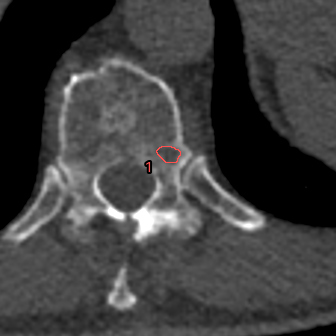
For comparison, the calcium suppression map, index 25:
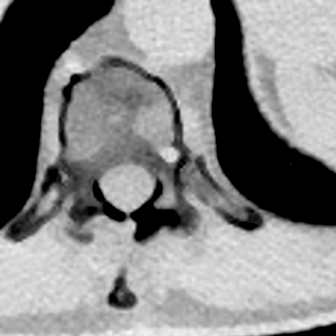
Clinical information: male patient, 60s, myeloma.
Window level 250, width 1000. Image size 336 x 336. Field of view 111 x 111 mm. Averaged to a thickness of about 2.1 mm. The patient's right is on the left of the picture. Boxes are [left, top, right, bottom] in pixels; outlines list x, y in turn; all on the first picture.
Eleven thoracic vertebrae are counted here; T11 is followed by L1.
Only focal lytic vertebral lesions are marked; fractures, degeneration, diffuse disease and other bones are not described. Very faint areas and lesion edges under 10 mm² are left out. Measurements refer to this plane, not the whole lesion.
Top picture: transverse CT image centered on the spine, standard (polyenergetic) image; low-dose, no contrast.
Region: thoracic spine.
Vertebra: [59, 59, 202, 235].
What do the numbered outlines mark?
1. 8 mm focal lytic lesion, at [157, 147, 179, 161].